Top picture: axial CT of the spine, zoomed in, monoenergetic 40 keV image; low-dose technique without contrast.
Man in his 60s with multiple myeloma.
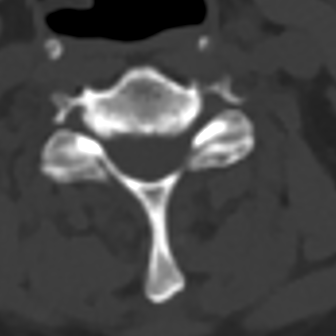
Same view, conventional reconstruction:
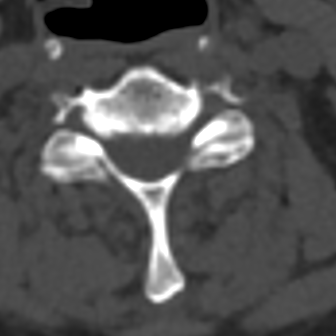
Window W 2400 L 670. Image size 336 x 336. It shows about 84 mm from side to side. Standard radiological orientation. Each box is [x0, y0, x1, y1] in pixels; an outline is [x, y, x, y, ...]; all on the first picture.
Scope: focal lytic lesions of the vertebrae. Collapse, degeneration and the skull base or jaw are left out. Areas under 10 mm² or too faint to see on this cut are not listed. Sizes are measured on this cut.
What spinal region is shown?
Region: cervical spine.
The slice cuts parts of C5 and C6.
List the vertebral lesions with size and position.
No lytic lesion was outlined on this cut.